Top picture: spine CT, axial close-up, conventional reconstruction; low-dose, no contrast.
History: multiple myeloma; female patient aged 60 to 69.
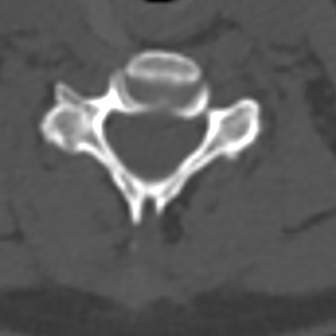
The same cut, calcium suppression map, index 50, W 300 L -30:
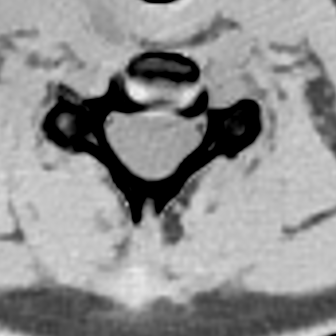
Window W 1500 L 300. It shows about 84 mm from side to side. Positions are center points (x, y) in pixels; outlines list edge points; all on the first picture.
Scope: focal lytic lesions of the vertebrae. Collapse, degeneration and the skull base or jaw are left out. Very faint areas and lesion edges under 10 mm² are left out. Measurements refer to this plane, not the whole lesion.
Cervical spine.
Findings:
No focal lytic lesion is marked on this image.